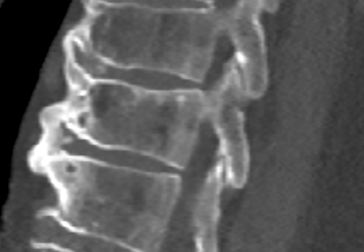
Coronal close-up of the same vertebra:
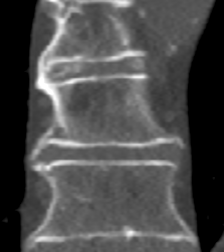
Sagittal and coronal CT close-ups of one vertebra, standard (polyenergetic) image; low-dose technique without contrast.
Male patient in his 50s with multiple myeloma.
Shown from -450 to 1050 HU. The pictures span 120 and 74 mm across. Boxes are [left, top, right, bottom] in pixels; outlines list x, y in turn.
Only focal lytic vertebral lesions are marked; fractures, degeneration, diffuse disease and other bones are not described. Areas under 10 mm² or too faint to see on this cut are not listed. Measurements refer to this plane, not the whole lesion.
The pictures show the thoracic and lumbar spine.
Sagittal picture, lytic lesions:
| Finding | Size | Location |
|---|---|---|
| osteolytic lesion | 11 x 6 mm | outline [118, 13, 123, 19, 128, 19, 130, 24, 118, 34, 121, 44, 117, 46, 108, 42, 105, 34, 110, 30, 110, 25] |
| osteolytic lesion | 16 x 10 mm | outline [164, 14, 175, 18, 173, 25, 175, 27, 185, 27, 186, 36, 180, 41, 180, 45, 172, 44, 164, 56, 156, 62, 152, 53, 156, 48, 161, 16] |
| osteolytic lesion | 11 x 6 mm | [95, 85, 114, 116] |
| osteolytic lesion | 8 x 5 mm | [130, 188, 145, 211] |
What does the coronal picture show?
| Finding | Size | Location |
|---|---|---|
| osteolytic lesion | 10 x 8 mm | [80, 4, 105, 33] |
| osteolytic lesion | 18 x 10 mm | [68, 82, 120, 115] |
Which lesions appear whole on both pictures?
Sagittal [105, 13, 130, 46] matches coronal [80, 4, 105, 33]; AP 8 mm, transverse 8 mm, craniocaudal 11 mm.
The lesion at [95, 85, 114, 116] (sagittal) is the one at [68, 82, 120, 115] (coronal): 6 mm front to back, 17 mm side to side, 11 mm tall.